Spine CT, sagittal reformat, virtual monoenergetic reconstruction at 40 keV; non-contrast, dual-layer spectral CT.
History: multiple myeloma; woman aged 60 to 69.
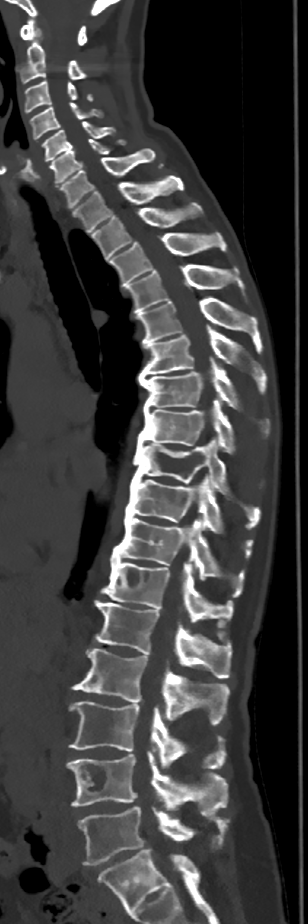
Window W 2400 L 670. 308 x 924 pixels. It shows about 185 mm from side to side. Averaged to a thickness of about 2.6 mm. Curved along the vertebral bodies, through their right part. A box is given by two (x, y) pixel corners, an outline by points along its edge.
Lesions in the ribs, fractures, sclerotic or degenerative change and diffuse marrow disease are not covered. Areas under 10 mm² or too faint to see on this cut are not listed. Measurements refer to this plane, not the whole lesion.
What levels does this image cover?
Vertebrae in view: C1 to L5.
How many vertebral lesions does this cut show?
Five lytic lesions.
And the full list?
Lytic lesion, 29 mm, outline (156, 452) (177, 459) (186, 458) (193, 453) (197, 453) (202, 456) (202, 460) (199, 464) (194, 466) (185, 477) (175, 472) (161, 470) (161, 466) (157, 461) (158, 457) (155, 455).
Lytic lesion, 10 mm, at (137, 525)-(148, 539).
Lytic lesion, 12 mm, at (128, 568)-(138, 587).
Lytic lesion, 18 mm, at (87, 764)-(105, 790).
Lytic lesion, 7 mm, at (88, 824)-(96, 834).